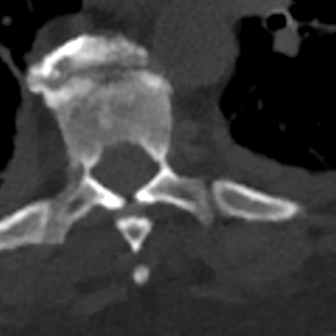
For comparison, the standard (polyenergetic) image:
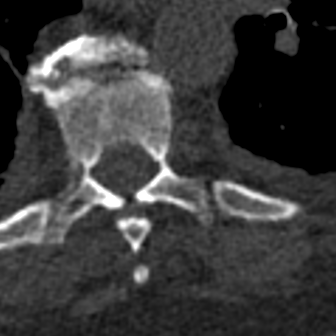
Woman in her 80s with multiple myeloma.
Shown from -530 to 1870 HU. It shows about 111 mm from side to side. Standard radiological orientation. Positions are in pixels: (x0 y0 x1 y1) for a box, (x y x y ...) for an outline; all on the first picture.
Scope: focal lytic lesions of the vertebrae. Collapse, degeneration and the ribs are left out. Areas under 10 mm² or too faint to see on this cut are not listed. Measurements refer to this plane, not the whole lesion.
Top picture: axial CT of the spine, zoomed in, 40 keV virtual monoenergetic image; low-dose, no contrast.
Thoracic spine.
The slice cuts parts of T8, T9 and T10.
Vertebra: (44 74 212 242).
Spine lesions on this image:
No lytic lesion was outlined on this cut.